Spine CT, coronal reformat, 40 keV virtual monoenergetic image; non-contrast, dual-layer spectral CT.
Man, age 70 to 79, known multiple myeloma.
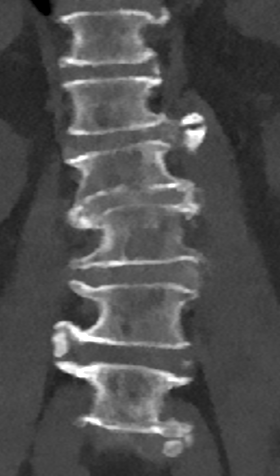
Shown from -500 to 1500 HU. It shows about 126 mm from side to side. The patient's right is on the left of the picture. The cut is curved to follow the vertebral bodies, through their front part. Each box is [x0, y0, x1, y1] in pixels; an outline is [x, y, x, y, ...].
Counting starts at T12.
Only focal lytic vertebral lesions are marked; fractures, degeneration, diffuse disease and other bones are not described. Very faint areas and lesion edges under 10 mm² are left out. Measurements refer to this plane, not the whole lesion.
Vertebrae in view: T12 to L5.
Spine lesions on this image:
Osteolytic lesion, 1.0 x 0.7 cm, at [92, 104, 109, 125].
Osteolytic lesion, 0.5 x 0.4 cm, at [121, 325, 130, 334].
Osteolytic lesion, 0.6 x 0.4 cm, at [109, 378, 117, 390].